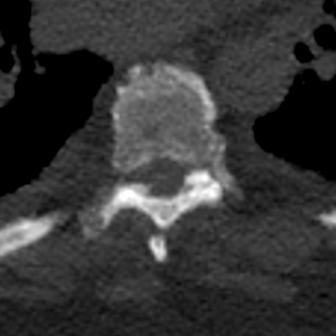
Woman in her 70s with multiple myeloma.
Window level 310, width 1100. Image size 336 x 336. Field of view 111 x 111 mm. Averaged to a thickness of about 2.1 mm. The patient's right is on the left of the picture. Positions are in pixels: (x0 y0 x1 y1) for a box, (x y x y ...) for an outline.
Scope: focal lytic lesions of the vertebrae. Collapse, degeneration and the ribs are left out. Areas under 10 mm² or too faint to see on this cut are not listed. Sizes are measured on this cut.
Axial CT slice, enlarged on the vertebra, monoenergetic 80 keV image; non-contrast, dual-layer spectral CT.
Region: thoracic spine.
Levels in the slice: T6 and T7.
Vertebra: (81 66 221 237).
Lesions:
Lytic lesion, 0.5 x 0.5 cm, at (143 125 157 139).